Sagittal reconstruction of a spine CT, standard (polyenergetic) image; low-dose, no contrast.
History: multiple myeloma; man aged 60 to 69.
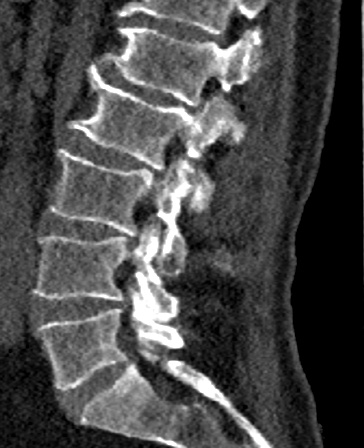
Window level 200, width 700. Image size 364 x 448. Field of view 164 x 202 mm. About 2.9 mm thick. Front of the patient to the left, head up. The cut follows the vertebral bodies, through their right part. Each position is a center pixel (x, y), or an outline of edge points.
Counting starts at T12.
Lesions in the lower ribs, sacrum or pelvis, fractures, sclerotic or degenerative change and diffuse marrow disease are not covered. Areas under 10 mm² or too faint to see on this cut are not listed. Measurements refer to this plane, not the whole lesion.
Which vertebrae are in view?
The image shows T12 to L5.
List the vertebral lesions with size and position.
No lytic lesion is recorded on this cut.